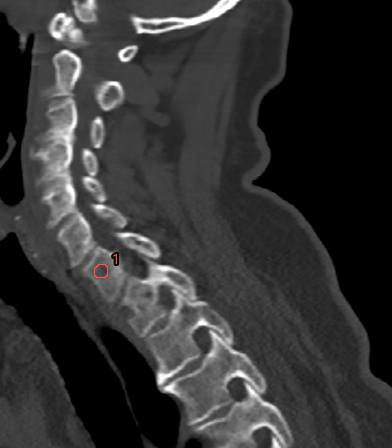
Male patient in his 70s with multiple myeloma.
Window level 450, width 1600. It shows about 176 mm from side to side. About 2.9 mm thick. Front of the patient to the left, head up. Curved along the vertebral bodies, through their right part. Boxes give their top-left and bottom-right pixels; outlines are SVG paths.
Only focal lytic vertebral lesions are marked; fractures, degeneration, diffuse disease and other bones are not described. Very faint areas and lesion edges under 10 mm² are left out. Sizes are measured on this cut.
Sagittal CT reformat of the spine, standard (polyenergetic) image; unenhanced low-dose dual-energy scan.
Levels shown: C1 to T4.
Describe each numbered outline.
1. 6 mm focal lytic lesion, at x1=95 y1=265 x2=106 y2=276.